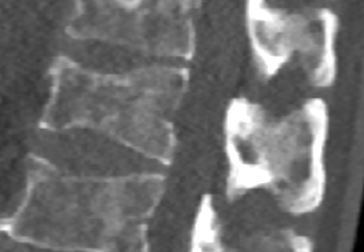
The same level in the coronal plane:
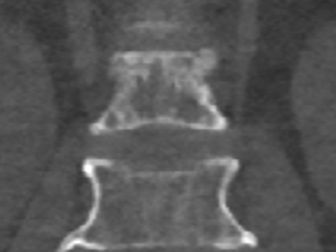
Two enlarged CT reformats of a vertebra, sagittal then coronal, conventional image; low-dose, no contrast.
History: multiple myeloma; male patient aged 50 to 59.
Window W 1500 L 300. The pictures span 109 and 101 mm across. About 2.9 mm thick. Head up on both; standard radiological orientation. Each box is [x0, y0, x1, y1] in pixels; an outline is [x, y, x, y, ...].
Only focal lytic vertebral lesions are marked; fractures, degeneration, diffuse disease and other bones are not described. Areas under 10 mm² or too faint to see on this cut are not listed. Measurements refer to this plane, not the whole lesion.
Region: thoracic and lumbar spine.
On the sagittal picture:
- Focal lytic lesion, 17 x 8 mm, outline [64, 74, 67, 75, 72, 87, 82, 86, 85, 89, 63, 105, 70, 109, 70, 115, 62, 129, 57, 129, 54, 118, 61, 97, 59, 88, 63, 84].
- Focal lytic lesion, 6 x 6 mm, outline [302, 160, 308, 162, 308, 176, 297, 179, 290, 166].
- Focal lytic lesion, 14 x 10 mm, seen as 2 separate areas, of which the first was measured, outline [77, 182, 82, 183, 87, 190, 93, 190, 90, 199, 91, 213, 80, 217, 74, 217, 78, 208, 76, 194, 52, 191, 60, 186, 73, 188] and outline [41, 212, 48, 215, 48, 222, 42, 228, 42, 236, 34, 237, 33, 231, 24, 226, 24, 220, 28, 215].
- Focal lytic lesion, partly visible, seen as 2 separate areas, outline [119, 236, 135, 237, 132, 241, 138, 245, 139, 251, 118, 251, 116, 238] and [130, 186, 149, 205].
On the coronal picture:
Focal lytic lesion, 16 x 8 mm, outline [155, 63, 161, 70, 158, 85, 151, 91, 155, 96, 143, 100, 145, 103, 153, 104, 155, 114, 141, 116, 134, 109, 132, 96, 141, 86, 138, 82, 149, 78, 150, 70].
Focal lytic lesion, 7 x 6 mm, outline [184, 97, 190, 97, 196, 103, 194, 118, 178, 115, 175, 105].
Focal lytic lesion, 25 x 18 mm, seen as 2 separate areas, of which the first was measured, outline [101, 169, 112, 179, 146, 179, 155, 185, 154, 188, 139, 191, 143, 197, 136, 204, 141, 212, 127, 212, 122, 217, 133, 220, 140, 232, 147, 236, 132, 242, 117, 242, 121, 235, 110, 231, 108, 221, 101, 218, 104, 191, 96, 176, 96, 172] and outline [219, 170, 221, 176, 215, 195, 218, 204, 215, 211, 221, 230, 210, 237, 204, 230, 207, 221, 203, 212, 207, 205, 201, 198, 203, 190, 195, 188, 189, 182, 174, 195, 169, 188, 169, 182, 180, 177, 192, 181, 203, 172].
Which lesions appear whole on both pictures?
The lesion at [54, 74, 85, 129] (sagittal) is the one at [131, 63, 161, 116] (coronal): 9 mm front to back, 9 mm side to side, 17 mm tall.